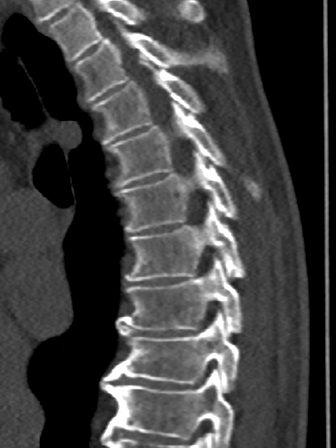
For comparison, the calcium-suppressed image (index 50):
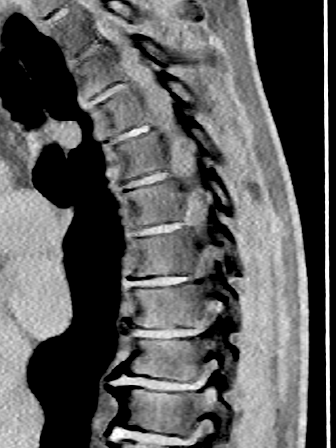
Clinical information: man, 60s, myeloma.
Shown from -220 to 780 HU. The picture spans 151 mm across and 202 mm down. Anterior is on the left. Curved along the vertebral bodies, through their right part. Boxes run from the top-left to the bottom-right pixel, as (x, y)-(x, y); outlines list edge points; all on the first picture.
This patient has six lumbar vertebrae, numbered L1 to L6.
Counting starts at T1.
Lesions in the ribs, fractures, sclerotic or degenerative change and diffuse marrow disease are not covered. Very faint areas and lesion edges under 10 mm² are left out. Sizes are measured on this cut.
First image: sagittal reconstruction of a spine CT, conventional image; low-dose technique without contrast.
Vertebrae in view: T1 to T11.
Lesions:
- 9 x 4 mm focal osteolytic lesion, at (85, 65)-(98, 83).
- 6 x 5 mm focal osteolytic lesion, at (142, 160)-(153, 171).
- Partly shown focal osteolytic lesion, at (135, 443)-(147, 447).